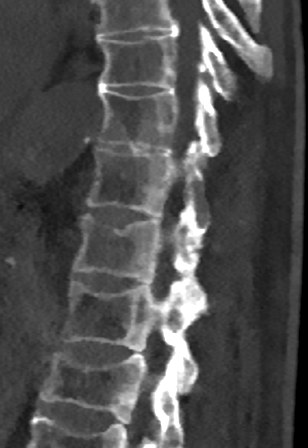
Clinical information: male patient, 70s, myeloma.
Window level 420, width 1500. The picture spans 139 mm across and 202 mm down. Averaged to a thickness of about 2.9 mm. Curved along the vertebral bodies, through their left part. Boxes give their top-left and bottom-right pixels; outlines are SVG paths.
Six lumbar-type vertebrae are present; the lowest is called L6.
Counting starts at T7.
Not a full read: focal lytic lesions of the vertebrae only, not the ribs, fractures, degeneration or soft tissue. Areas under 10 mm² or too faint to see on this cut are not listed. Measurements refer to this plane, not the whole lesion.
Sagittal reconstruction of a spine CT, monoenergetic 40 keV image; non-contrast, dual-layer spectral CT.
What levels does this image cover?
The image shows T7 to L3.
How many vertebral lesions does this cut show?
Seven focal osteolytic lesions.
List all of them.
- Focal osteolytic lesion, partly visible, at x1=119 y1=0 x2=129 y2=18.
- Focal osteolytic lesion, 20 by 11 mm, at x1=109 y1=97 x2=141 y2=133.
- Focal osteolytic lesion, 17 by 13 mm, at x1=98 y1=175 x2=134 y2=204.
- Focal osteolytic lesion, 12 by 6 mm, at x1=75 y1=294 x2=97 y2=315.
- Focal osteolytic lesion, 13 by 11 mm, at x1=96 y1=314 x2=123 y2=340.
- Focal osteolytic lesion, 6 by 4 mm, at x1=101 y1=371 x2=110 y2=383.
- Focal osteolytic lesion, partly visible, at x1=62 y1=436 x2=84 y2=447.